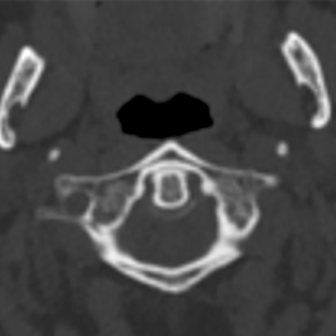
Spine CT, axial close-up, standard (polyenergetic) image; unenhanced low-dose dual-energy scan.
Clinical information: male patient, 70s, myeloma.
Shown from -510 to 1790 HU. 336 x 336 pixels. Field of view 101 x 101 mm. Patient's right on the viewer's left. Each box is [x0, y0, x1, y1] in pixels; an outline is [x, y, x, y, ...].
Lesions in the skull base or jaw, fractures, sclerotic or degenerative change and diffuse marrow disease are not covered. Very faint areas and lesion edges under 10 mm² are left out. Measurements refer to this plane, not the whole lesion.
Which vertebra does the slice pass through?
Levels in the slice: C1 and C2.
C1 lies at [38, 141, 277, 293].
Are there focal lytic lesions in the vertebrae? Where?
No focal lytic lesion is marked on this image.